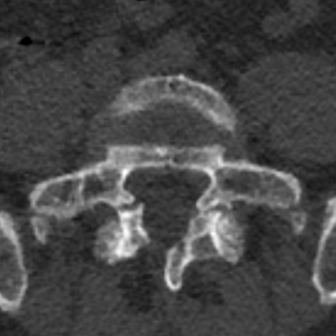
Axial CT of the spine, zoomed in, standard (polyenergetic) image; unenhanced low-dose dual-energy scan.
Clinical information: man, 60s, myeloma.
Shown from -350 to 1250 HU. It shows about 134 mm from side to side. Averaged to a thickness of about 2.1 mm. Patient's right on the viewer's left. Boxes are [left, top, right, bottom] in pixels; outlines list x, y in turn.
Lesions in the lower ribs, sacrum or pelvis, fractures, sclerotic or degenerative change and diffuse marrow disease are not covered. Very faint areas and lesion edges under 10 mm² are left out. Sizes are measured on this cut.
Region: lumbar spine.
The vertebra's cross-section is at [30, 117, 300, 217].
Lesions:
No focal lytic lesion is marked on this image.